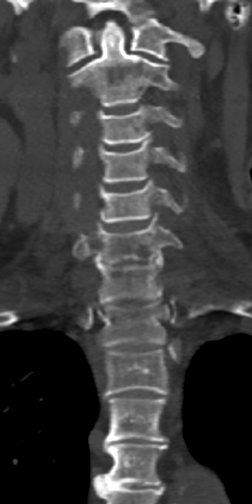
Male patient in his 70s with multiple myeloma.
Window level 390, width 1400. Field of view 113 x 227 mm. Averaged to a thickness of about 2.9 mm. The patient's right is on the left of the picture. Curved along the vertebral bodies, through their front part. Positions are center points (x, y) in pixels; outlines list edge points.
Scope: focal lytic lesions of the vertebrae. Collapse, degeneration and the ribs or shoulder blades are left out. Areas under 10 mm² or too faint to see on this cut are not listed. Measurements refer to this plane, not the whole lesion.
Spine CT, coronal reformat, conventional reconstruction; unenhanced low-dose dual-energy scan.
Vertebrae in view: C1 to T5.
Recorded lesions:
| Finding | Size | Location |
|---|---|---|
| osteolytic lesion | 0.6 x 0.4 cm | center (110, 76) |
| osteolytic lesion | 0.6 x 0.5 cm | center (142, 251) |
| osteolytic lesion | 0.6 x 0.4 cm | center (126, 425) |